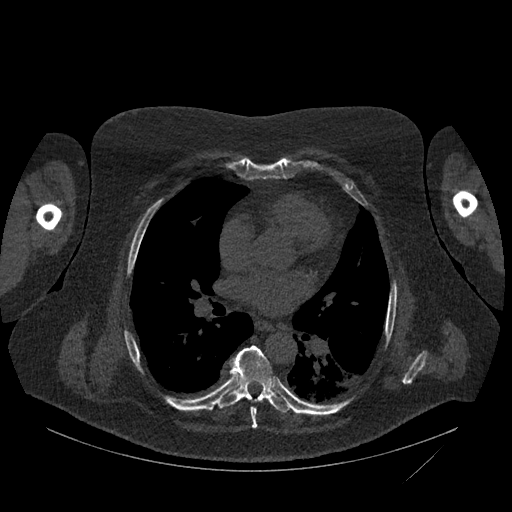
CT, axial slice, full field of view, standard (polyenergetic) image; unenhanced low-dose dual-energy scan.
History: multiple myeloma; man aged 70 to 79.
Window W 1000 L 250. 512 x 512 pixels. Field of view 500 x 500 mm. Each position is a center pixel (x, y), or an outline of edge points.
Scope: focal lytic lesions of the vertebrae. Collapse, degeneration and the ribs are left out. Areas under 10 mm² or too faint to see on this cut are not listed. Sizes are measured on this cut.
Thoracic spine.
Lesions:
No lytic lesion is recorded on this cut.